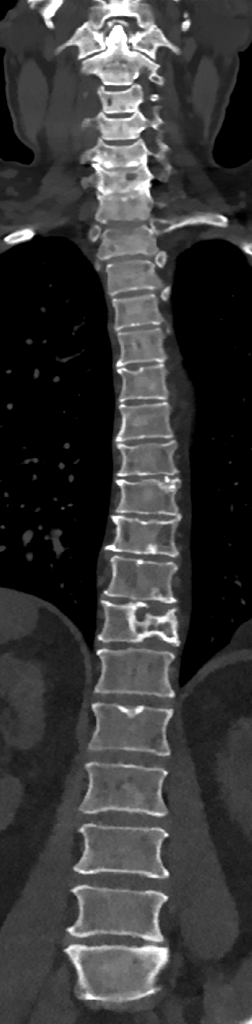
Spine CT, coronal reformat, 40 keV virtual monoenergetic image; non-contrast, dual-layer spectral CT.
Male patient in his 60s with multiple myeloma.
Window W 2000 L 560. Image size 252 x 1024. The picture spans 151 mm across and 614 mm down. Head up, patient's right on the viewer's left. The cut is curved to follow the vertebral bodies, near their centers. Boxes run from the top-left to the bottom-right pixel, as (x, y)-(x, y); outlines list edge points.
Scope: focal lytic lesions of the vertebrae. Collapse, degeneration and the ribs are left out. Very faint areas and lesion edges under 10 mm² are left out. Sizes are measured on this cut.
Vertebrae in view: C1 to L5.
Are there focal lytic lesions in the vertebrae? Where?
[{"label": "osteolytic lesion", "size": "6 mm", "location": "(126, 174)-(134, 179)"},
{"label": "osteolytic lesion", "size": "7 mm", "location": "(127, 377)-(133, 387)"},
{"label": "osteolytic lesion", "size": "12 mm", "location": "(123, 522)-(129, 541)"},
{"label": "osteolytic lesion", "size": "14 mm", "location": "(155, 525)-(170, 545)"},
{"label": "osteolytic lesion", "size": "12 mm", "location": "(127, 568)-(136, 587)"},
{"label": "osteolytic lesion", "size": "11 mm", "location": "(150, 732)-(161, 748)"}]